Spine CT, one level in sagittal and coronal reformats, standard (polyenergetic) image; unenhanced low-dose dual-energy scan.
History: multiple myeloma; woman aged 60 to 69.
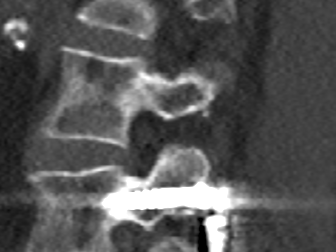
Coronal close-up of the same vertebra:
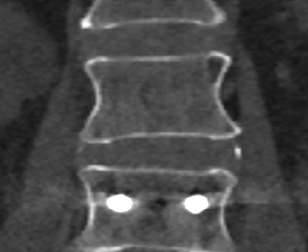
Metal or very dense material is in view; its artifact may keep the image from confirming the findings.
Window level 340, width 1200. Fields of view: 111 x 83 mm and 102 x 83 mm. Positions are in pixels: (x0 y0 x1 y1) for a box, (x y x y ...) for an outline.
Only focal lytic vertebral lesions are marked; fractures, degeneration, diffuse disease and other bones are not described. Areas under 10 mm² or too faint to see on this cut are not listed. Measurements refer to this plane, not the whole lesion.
The pictures show the lumbar spine.
Centered on L2. Neighbors in view: L1, L3 and L4.
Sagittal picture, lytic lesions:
0.6 x 0.6 cm lytic lesion, at (85 58 103 77). Lytic lesion, 0.6 x 0.3 cm, at (78 231 88 247).
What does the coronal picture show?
Lytic lesion, 0.7 x 0.4 cm, at (207 58 220 79).
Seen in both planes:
The lesion at (85 58 103 77) (sagittal) is the one at (207 58 220 79) (coronal): 6 mm front to back, 4 mm side to side, 7 mm tall.